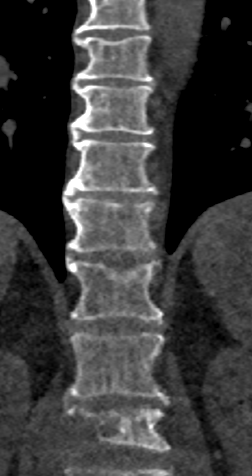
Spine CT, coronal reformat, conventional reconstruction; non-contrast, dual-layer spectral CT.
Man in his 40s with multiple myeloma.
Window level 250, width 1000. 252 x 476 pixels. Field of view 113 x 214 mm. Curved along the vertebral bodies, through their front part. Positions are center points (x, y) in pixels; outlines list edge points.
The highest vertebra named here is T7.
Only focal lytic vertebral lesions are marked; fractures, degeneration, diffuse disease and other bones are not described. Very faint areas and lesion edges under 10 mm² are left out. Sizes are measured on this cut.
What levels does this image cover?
Vertebrae in view: T7 to L3.
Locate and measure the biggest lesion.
Lytic lesion, 21 mm, outline (76, 414) (84, 419) (89, 418) (97, 420) (100, 425) (109, 423) (113, 425) (117, 432) (111, 436) (102, 436) (98, 432) (95, 440) (82, 439) (80, 438) (82, 429) (74, 419); mean about 20 HU.
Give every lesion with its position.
- Lytic lesion, 8 mm, at center (110, 52).
- Lytic lesion, 8 mm, at center (119, 99).
- Lytic lesion, 8 mm, at center (133, 178).
- Lytic lesion, 18 mm, outline (90, 232) (106, 232) (108, 235) (124, 232) (124, 242) (121, 245) (110, 242) (89, 245) (86, 241); mean about 100 HU.
- Lytic lesion, 7 mm, at center (92, 306).
- Lytic lesion, 21 mm, outline (76, 414) (84, 419) (89, 418) (97, 420) (100, 425) (109, 423) (113, 425) (117, 432) (111, 436) (102, 436) (98, 432) (95, 440) (82, 439) (80, 438) (82, 429) (74, 419); mean about 20 HU.